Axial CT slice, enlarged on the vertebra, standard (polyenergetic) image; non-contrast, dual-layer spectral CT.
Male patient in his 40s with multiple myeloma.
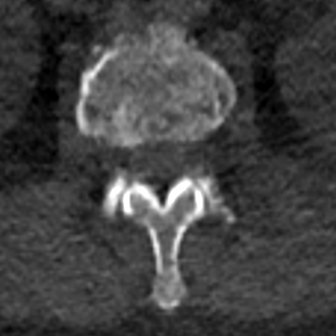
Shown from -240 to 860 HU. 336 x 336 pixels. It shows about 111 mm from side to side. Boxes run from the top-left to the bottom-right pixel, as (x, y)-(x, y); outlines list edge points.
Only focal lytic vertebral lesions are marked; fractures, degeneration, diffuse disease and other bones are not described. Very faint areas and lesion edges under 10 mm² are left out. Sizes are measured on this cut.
The slice lies in the lumbar spine.
Levels in the slice: L1 and L2.
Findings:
4 x 4 mm osteolytic lesion, at (88, 105)-(99, 117).
In all, one osteolytic lesion on this image.